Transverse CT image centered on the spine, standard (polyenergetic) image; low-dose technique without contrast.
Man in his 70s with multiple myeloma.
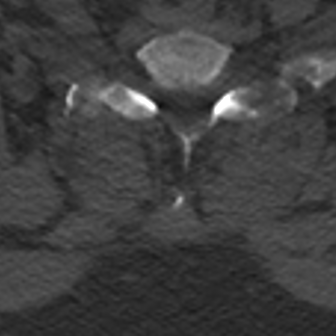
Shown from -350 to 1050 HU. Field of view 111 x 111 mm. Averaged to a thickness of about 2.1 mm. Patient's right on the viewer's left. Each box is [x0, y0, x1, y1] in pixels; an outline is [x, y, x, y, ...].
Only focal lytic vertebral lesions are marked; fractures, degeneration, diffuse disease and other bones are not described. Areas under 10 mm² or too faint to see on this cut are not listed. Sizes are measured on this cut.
The slice lies in the cervical and thoracic spine.
Levels in the slice: C7 and T1.
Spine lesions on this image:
No focal lytic lesion is marked on this image.